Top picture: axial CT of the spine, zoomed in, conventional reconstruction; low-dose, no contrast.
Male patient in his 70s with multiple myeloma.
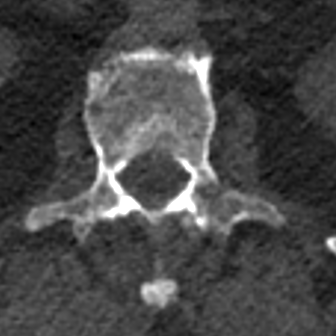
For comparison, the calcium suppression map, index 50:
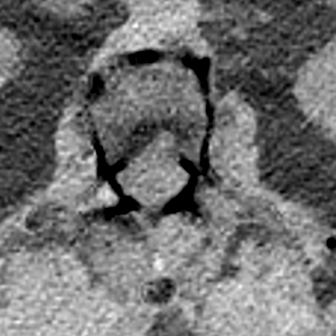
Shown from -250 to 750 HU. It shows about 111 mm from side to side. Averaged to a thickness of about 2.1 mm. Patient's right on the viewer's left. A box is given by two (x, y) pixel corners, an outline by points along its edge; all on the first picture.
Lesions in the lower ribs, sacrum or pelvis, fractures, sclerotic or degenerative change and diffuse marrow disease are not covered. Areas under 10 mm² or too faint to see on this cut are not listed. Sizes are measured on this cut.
Region: thoracic and lumbar spine.
The vertebra's cross-section is at (26, 48)-(284, 237).
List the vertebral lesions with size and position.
| Finding | Size | Location |
|---|---|---|
| osteolytic lesion | 4 mm | (91, 105)-(101, 114) |